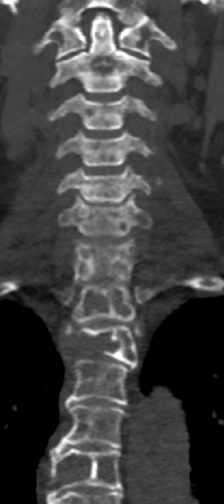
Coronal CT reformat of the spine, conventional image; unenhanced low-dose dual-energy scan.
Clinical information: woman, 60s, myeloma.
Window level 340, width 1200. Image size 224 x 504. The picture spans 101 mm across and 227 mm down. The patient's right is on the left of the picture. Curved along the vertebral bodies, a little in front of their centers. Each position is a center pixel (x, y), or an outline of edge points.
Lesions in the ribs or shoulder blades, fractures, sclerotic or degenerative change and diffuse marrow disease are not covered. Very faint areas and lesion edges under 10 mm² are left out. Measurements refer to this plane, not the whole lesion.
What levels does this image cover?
The image shows C1 to T6.
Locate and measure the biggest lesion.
Osteolytic lesion, 21 x 11 mm, at center (106, 302); mean about 100 HU.
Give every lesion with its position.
Osteolytic lesion, 6 x 4 mm, at center (58, 37).
Osteolytic lesion, 12 x 7 mm, at center (102, 63); mean about 110 HU.
Osteolytic lesion, 21 x 11 mm, at center (106, 302); mean about 100 HU.
Osteolytic lesion, 16 x 8 mm, seen as 3 separate areas, of which the first was measured, center (101, 342), center (125, 339) and center (129, 353); mean about 70 HU.
Osteolytic lesion, 8 x 7 mm, seen as 4 separate areas, of which the first was measured, center (88, 371), center (85, 388), center (115, 392) and center (110, 377); mean about 70 HU.
Osteolytic lesion, 10 x 7 mm, seen as 2 separate areas, of which the first was measured, center (105, 420) and center (82, 420); mean about 110 HU.
Osteolytic lesion, 19 x 12 mm, seen as 2 separate areas, of which the first was measured, center (72, 470) and center (106, 469); mean about 70 HU.